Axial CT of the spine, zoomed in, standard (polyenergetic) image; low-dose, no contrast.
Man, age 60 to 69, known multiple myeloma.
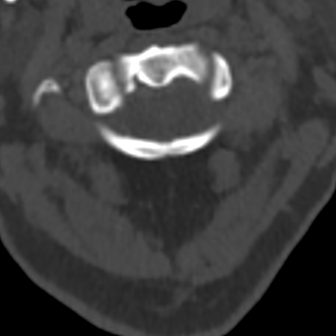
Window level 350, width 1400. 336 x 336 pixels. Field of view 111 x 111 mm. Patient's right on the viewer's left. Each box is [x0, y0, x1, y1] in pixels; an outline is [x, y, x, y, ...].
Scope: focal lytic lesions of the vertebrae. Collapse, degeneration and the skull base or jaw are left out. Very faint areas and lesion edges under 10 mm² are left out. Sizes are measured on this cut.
The slice cuts parts of C1 and C2.
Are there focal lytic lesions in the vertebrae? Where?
No lytic lesion is recorded on this cut.